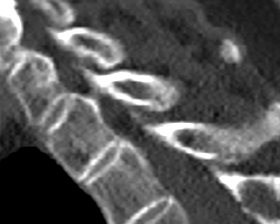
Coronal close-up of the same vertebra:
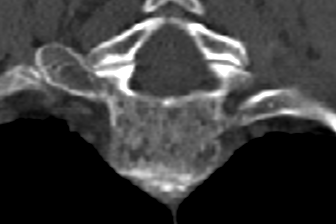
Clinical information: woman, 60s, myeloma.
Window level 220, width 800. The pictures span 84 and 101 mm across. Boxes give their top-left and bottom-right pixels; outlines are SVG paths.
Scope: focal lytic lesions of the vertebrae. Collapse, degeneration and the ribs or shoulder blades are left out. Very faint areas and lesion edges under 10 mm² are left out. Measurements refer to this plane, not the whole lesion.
Two enlarged CT reformats of a vertebra, sagittal then coronal, monoenergetic 80 keV image; low-dose technique without contrast.
The pictures show the cervical and thoracic spine.
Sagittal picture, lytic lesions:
0.7 x 0.3 cm lytic lesion, at x1=66 y1=151 x2=88 y2=162.
Partly shown lytic lesion, outline M257 185L264 187L270 196L279 199V218L261 214L244 203L247 190Z.
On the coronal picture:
- 0.8 x 0.4 cm lytic lesion, at x1=120 y1=144 x2=144 y2=160.
- 0.8 x 0.5 cm lytic lesion, at x1=194 y1=146 x2=214 y2=165.
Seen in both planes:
Sagittal x1=66 y1=151 x2=88 y2=162 matches coronal x1=120 y1=144 x2=144 y2=160.